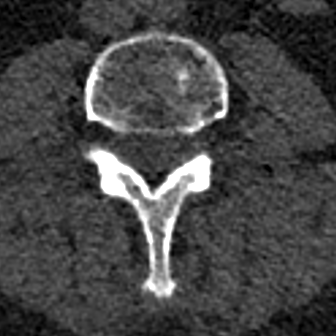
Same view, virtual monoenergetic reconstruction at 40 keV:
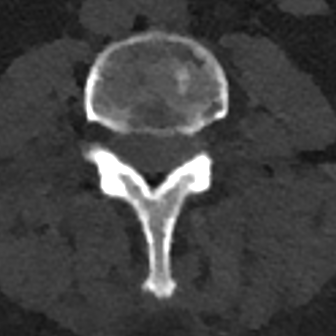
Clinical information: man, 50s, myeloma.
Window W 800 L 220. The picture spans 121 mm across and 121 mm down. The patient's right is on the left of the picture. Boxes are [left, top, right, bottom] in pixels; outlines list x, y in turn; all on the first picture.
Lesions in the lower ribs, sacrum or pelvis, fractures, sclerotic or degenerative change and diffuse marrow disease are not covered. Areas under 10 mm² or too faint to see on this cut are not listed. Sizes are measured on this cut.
First image: axial CT slice, enlarged on the vertebra, conventional image; unenhanced low-dose dual-energy scan.
The slice lies in the lumbar spine.
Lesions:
| Finding | Size | Location |
|---|---|---|
| focal lytic lesion | 16 by 10 mm | [139, 100, 181, 128] |
| focal lytic lesion | 9 by 4 mm | [180, 50, 202, 65] |
| focal lytic lesion | 6 by 3 mm | [207, 102, 219, 114] |